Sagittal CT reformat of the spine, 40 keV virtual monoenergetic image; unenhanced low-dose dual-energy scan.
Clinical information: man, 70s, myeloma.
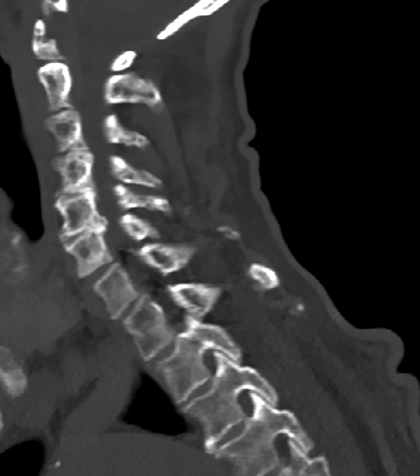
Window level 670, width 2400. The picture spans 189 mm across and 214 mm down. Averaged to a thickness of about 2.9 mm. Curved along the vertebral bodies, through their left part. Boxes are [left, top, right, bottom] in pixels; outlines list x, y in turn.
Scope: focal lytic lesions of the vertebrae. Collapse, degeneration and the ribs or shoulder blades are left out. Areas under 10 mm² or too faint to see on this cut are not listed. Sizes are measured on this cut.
The image shows C1 to T5.
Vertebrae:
C1: [32, 21, 135, 70]
C2: [38, 62, 161, 111]
C3: [47, 110, 148, 150]
C4: [56, 152, 161, 193]
C5: [56, 185, 167, 240]
C6: [64, 213, 150, 276]
C7: [95, 232, 234, 318]
T1: [124, 264, 278, 360]
T2: [155, 316, 240, 402]
T3: [186, 353, 276, 449]
T4: [210, 393, 311, 475]
T5: [277, 442, 330, 475]
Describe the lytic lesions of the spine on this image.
6 mm focal osteolytic lesion, at [56, 123, 68, 134].
7 mm focal osteolytic lesion, at [68, 209, 78, 223].
6 mm focal osteolytic lesion, at [79, 248, 87, 258].
10 mm focal osteolytic lesion, at [132, 309, 150, 327].
10 mm focal osteolytic lesion, at [140, 330, 159, 350].